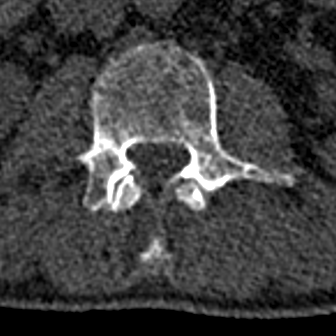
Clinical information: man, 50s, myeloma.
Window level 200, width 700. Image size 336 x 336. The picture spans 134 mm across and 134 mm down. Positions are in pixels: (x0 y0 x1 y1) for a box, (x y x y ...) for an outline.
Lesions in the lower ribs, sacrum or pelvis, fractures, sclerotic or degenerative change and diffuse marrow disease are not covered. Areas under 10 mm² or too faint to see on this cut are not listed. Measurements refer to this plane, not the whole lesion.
Axial CT of the spine, zoomed in, conventional reconstruction; low-dose, no contrast.
Lumbar spine.
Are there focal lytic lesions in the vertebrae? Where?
| Finding | Size | Location |
|---|---|---|
| focal osteolytic lesion | 9 by 4 mm | (115 80 125 101) |
| focal osteolytic lesion | 10 by 4 mm | (159 103 169 126) |
| focal osteolytic lesion | 8 by 4 mm | (180 50 190 69) |
| focal osteolytic lesion | 11 by 8 mm | (186 102 209 124) |